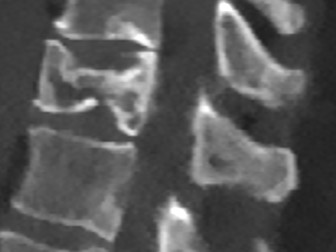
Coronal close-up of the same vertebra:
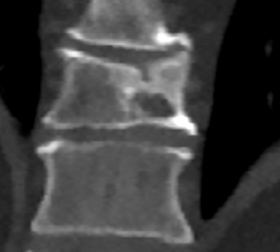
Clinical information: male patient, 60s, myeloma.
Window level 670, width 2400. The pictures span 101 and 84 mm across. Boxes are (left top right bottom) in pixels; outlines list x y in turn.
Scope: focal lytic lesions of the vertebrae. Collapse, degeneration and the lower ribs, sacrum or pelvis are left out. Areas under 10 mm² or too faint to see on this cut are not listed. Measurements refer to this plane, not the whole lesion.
Two enlarged CT reformats of a vertebra, sagittal then coronal, 40 keV virtual monoenergetic image; unenhanced low-dose dual-energy scan.
The pictures show the thoracic and lumbar spine.
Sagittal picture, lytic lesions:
- 17 x 7 mm osteolytic lesion, outline (51 74 77 90 93 88 100 94 100 98 86 95 79 99 61 101 56 97 56 89 50 80).
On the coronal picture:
7 x 4 mm osteolytic lesion, at (70 94 85 114).
13 x 6 mm osteolytic lesion, at (135 93 173 116).
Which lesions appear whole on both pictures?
Sagittal (50 74 100 101) matches coronal (135 93 173 116).